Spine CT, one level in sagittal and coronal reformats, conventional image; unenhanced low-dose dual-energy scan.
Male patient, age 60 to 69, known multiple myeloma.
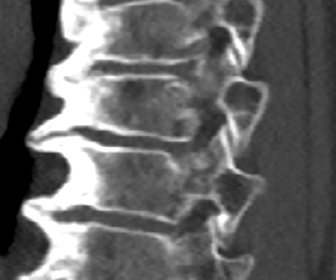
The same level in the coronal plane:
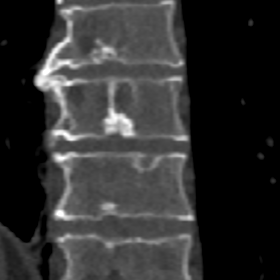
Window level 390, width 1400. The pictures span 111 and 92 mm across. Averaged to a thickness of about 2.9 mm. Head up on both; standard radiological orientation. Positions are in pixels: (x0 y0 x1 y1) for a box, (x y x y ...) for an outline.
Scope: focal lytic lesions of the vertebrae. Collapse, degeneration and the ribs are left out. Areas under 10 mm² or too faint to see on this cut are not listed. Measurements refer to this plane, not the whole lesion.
Region: thoracic spine.
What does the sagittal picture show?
| Finding | Size | Location |
|---|---|---|
| focal osteolytic lesion | 0.6 x 0.4 cm | (126 82 141 97) |
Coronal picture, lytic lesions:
| Finding | Size | Location |
|---|---|---|
| focal osteolytic lesion | 0.6 x 0.4 cm | (71 86 83 101) |
| focal osteolytic lesion | partly shown | (83 270 117 279) |
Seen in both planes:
Sagittal (126 82 141 97) matches coronal (71 86 83 101); AP 5 mm, transverse 4 mm, craniocaudal 5 mm.